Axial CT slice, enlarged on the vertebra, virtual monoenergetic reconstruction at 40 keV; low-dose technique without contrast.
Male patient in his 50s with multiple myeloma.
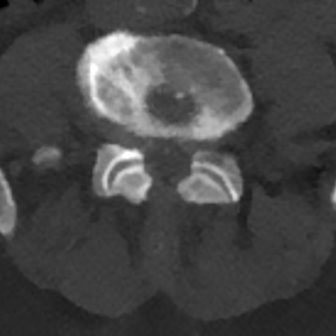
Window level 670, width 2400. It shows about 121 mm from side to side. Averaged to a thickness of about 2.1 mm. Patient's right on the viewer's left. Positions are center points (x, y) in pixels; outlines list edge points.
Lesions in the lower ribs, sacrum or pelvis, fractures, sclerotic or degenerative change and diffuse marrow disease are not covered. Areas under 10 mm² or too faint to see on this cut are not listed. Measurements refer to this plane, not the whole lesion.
The slice lies in the lumbar spine.
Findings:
No lytic lesion is recorded on this cut.